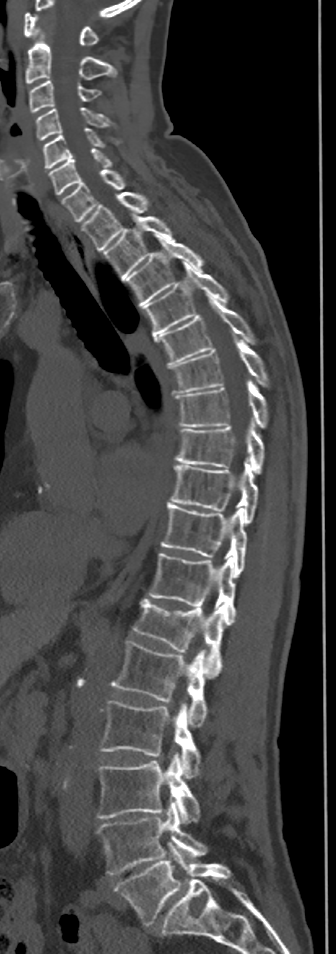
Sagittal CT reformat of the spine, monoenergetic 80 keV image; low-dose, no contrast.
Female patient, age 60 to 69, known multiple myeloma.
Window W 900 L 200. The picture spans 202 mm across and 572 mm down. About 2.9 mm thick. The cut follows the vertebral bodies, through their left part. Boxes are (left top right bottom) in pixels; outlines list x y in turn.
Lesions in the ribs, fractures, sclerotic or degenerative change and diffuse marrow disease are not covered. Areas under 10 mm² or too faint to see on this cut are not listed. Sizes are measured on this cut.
The image shows C1 to L5.
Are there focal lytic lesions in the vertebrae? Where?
- Focal osteolytic lesion, 0.7 x 0.5 cm, at (39 88 49 97).
- Focal osteolytic lesion, 0.7 x 0.5 cm, at (56 140 67 148).
- Focal osteolytic lesion, 0.8 x 0.5 cm, seen as 2 separate areas, of which the first was measured, (118 259 126 271) and (130 240 138 247).
- Focal osteolytic lesion, 1.0 x 0.3 cm, at (164 308 172 321).
- Focal osteolytic lesion, 0.7 x 0.3 cm, at (219 393 224 403).
- Focal osteolytic lesion, 0.8 x 0.4 cm, at (190 485 197 498).
- Focal osteolytic lesion, 1.0 x 0.6 cm, at (203 473 213 489).
- Focal osteolytic lesion, 1.5 x 1.0 cm, seen as 2 separate areas, of which the first was measured, (202 516 220 539) and (187 520 199 545).
- Focal osteolytic lesion, 0.7 x 0.6 cm, at (140 664 150 673).
- Focal osteolytic lesion, 0.7 x 0.4 cm, at (149 877 156 887).